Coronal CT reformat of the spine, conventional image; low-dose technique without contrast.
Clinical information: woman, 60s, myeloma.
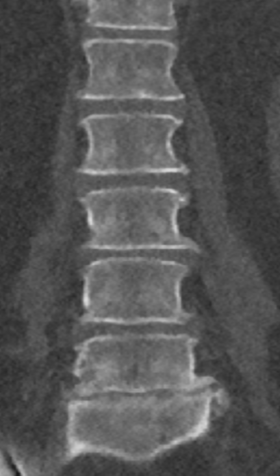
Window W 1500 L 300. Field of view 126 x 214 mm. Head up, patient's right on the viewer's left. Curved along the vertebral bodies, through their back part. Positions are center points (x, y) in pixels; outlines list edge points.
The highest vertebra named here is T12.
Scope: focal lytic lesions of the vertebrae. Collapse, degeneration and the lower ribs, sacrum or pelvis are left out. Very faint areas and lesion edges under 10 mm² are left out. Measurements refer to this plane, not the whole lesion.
The image shows T12 to L5.
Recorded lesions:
[{"label": "focal osteolytic lesion", "size": "5 x 3 mm", "location": "seen as 2 separate areas, of which the first was measured, center (161, 137) and center (158, 123)"}]